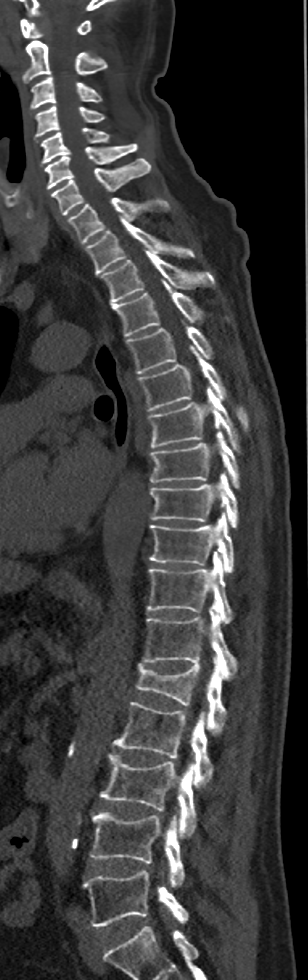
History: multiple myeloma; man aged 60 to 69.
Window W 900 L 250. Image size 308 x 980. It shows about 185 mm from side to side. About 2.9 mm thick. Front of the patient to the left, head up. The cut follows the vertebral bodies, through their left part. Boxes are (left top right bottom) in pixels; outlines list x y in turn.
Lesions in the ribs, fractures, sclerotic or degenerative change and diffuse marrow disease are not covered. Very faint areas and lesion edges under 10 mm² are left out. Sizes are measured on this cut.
Sagittal reconstruction of a spine CT, standard (polyenergetic) image; low-dose, no contrast.
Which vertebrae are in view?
Vertebrae in view: C1 to L5.
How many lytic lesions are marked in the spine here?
Five focal osteolytic lesions.
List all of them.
Focal osteolytic lesion, 5 x 3 mm, at (167 468 172 474).
Focal osteolytic lesion, 4 x 3 mm, at (160 546 165 551).
Focal osteolytic lesion, 8 x 3 mm, at (155 591 160 604).
Focal osteolytic lesion, 7 x 6 mm, seen as 2 separate areas, of which the first was measured, (132 786 143 796) and (114 780 124 790).
Focal osteolytic lesion, 10 x 6 mm, at (126 828 141 838).